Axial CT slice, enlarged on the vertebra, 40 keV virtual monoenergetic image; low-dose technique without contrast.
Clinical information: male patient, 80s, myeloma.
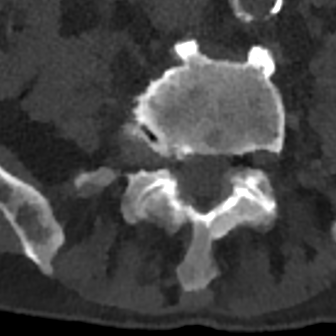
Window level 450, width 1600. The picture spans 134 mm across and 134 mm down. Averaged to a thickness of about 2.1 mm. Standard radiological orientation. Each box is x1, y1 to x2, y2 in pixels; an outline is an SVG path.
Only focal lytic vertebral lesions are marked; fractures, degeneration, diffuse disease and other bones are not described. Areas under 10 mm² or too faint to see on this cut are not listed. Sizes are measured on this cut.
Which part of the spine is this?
Region: lumbar spine.
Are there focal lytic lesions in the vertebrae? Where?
No lytic lesion is recorded on this cut.